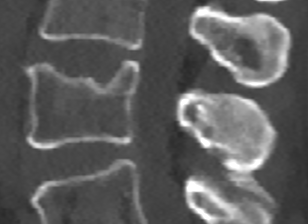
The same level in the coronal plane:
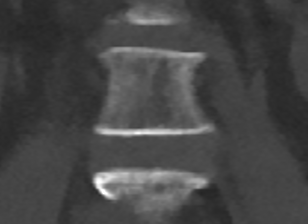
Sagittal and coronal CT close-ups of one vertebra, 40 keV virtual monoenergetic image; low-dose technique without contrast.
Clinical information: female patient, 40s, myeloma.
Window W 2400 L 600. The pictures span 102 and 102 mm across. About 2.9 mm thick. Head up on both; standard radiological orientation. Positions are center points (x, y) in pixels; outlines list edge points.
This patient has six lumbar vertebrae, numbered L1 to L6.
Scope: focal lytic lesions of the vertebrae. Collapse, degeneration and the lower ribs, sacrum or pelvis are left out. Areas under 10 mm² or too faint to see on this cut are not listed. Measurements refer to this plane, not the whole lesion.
Lumbar spine.
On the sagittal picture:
[{"label": "lytic lesion", "size": "partly visible", "location": "center (131, 5)"},
{"label": "lytic lesion", "size": "10 x 5 mm", "location": "center (246, 53)"},
{"label": "lytic lesion", "size": "14 x 7 mm", "location": "center (46, 93)"},
{"label": "lytic lesion", "size": "5 x 4 mm", "location": "center (71, 198)"}]
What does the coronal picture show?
[{"label": "lytic lesion", "size": "15 x 6 mm", "location": "center (159, 81)"}]
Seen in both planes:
Sagittal center (46, 93) matches coronal center (159, 81); AP 7 mm, transverse 6 mm, craniocaudal 15 mm.